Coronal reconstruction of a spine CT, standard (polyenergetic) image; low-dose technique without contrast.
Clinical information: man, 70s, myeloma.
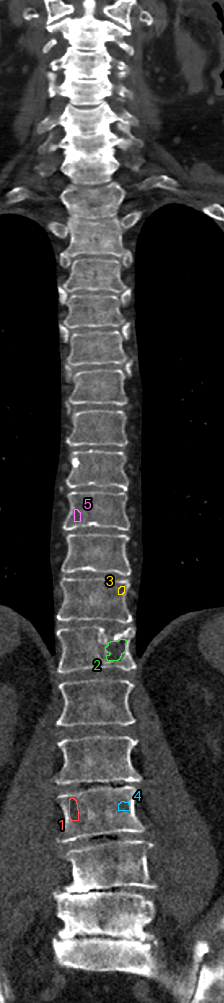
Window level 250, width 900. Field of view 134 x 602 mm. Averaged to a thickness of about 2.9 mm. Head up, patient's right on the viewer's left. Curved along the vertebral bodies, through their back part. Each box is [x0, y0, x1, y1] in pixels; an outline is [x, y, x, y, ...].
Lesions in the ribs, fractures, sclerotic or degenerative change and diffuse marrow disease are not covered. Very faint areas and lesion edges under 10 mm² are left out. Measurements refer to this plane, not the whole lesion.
The image shows C1 to L5.
Vertebrae:
C1: [23, 0, 152, 29]; C2: [42, 0, 134, 53]; C3: [51, 46, 128, 77]; C4: [48, 71, 131, 104]; C5: [38, 101, 137, 133]; C6: [38, 123, 142, 158]; C7: [36, 145, 142, 183]; T1: [60, 183, 124, 218]; T2: [67, 218, 124, 255]; T3: [64, 259, 124, 292]; T4: [65, 295, 123, 327]; T5: [67, 331, 126, 365]; T6: [70, 370, 126, 404]; T7: [67, 410, 127, 445]; T8: [67, 450, 128, 488]; T9: [64, 492, 129, 530]; T10: [61, 535, 129, 574]; T11: [57, 578, 131, 622]; T12: [56, 626, 136, 672]; L1: [57, 680, 134, 725]; L2: [54, 737, 141, 782]; L3: [57, 786, 144, 841]; L4: [66, 841, 154, 891]; L5: [54, 892, 154, 939]
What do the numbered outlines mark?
1. Focal lytic lesion, 13 x 5 mm, at [70, 799, 77, 819]; mean about 0 HU.
2. Focal lytic lesion, 15 x 10 mm, at [106, 640, 125, 659]; mean about 0 HU.
3. 5 x 3 mm focal lytic lesion, at [119, 587, 123, 593].
4. 6 x 5 mm focal lytic lesion, at [119, 802, 128, 809].
5. Focal lytic lesion, 7 x 3 mm, at [75, 510, 79, 520].